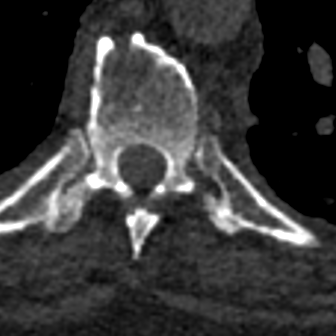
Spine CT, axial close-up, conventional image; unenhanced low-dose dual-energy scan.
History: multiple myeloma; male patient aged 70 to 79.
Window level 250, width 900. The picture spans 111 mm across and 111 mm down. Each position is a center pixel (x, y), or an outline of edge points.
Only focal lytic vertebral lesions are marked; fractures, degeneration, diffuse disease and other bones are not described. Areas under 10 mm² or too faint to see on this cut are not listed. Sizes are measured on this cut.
Thoracic spine.
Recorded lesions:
| Finding | Size | Location |
|---|---|---|
| focal lytic lesion | 21 by 15 mm | outline (120, 43) (128, 47) (130, 57) (134, 55) (139, 57) (142, 53) (152, 63) (151, 72) (140, 80) (137, 88) (132, 92) (134, 103) (129, 106) (126, 106) (122, 100) (109, 100) (107, 103) (103, 101) (103, 97) (108, 92) (124, 96) (129, 89) (129, 83) (121, 78) (103, 77) (106, 59) (113, 61) (117, 59) (117, 46) |